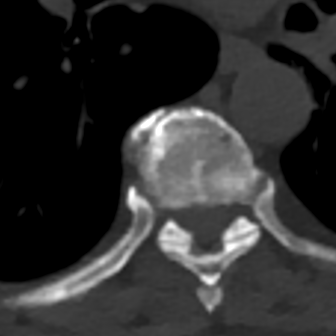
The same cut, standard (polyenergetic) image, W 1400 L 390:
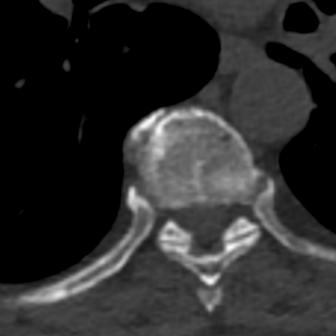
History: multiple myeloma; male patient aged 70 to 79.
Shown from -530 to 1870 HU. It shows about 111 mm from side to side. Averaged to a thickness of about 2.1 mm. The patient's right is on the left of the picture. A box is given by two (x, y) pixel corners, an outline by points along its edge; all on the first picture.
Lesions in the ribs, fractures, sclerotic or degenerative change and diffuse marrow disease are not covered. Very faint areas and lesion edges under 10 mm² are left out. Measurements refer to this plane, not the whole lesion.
Top picture: axial CT slice, enlarged on the vertebra, 40 keV virtual monoenergetic image; non-contrast, dual-layer spectral CT.
Thoracic spine.
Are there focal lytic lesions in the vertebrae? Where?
No lytic lesion is recorded on this cut.